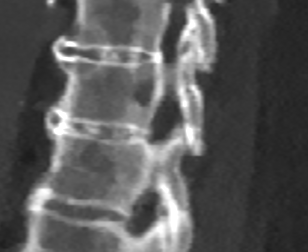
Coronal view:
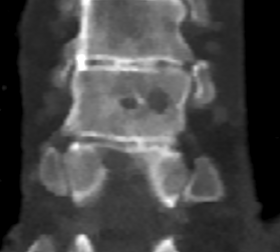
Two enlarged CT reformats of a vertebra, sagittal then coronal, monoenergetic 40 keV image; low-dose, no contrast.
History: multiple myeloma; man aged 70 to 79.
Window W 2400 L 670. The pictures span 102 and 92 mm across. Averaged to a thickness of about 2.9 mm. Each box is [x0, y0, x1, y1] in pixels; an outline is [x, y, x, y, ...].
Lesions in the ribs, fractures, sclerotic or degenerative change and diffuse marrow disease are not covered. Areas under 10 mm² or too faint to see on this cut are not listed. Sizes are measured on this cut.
Thoracic spine.
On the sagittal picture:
Lytic lesion, partly visible, outline [112, 0, 127, 1, 137, 7, 137, 15, 134, 18, 126, 15, 113, 18, 107, 13, 98, 12, 101, 7, 109, 7].
Lytic lesion, 9 x 6 mm, outline [148, 80, 153, 86, 150, 98, 144, 106, 133, 96, 133, 93, 142, 82].
Lytic lesion, 7 x 4 mm, at [80, 143, 96, 163].
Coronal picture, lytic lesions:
- Lytic lesion, 9 x 7 mm, outline [154, 89, 159, 89, 166, 94, 168, 104, 163, 113, 151, 108, 147, 100].
- Lytic lesion, 10 x 8 mm, outline [109, 151, 118, 151, 128, 156, 124, 161, 124, 173, 119, 179, 111, 178, 110, 169, 102, 161, 108, 156].
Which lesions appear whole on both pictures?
The lesion at [133, 80, 153, 106] (sagittal) is the one at [147, 89, 168, 113] (coronal): 7 mm front to back, 7 mm side to side, 9 mm tall.